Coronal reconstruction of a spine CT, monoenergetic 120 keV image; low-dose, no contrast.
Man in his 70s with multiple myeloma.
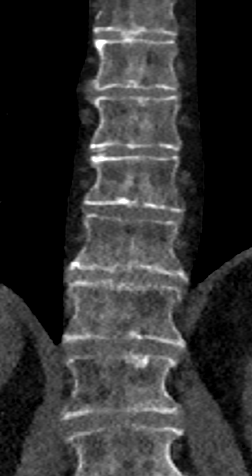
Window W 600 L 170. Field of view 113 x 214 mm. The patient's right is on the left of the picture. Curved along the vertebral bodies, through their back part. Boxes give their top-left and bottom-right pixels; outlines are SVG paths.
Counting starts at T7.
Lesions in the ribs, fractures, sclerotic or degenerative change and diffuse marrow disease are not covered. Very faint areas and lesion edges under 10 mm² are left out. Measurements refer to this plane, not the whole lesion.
Levels shown: T7 to L2.
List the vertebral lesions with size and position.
| Finding | Size | Location |
|---|---|---|
| osteolytic lesion | partly shown | in 2 parts, x1=95 y1=0 x2=113 y2=26 and x1=119 y1=0 x2=129 y2=11 |
| osteolytic lesion | 8 by 7 mm | x1=145 y1=49 x2=161 y2=65 |
| osteolytic lesion | 9 by 5 mm | x1=104 y1=168 x2=122 y2=181 |
| osteolytic lesion | 8 by 6 mm | x1=158 y1=169 x2=170 y2=185 |
| osteolytic lesion | 5 by 3 mm | x1=125 y1=225 x2=134 y2=232 |
| osteolytic lesion | 7 by 5 mm | x1=111 y1=362 x2=126 y2=374 |
| osteolytic lesion | 6 by 3 mm | x1=88 y1=450 x2=100 y2=456 |
| osteolytic lesion | 4 by 3 mm | x1=143 y1=461 x2=150 y2=469 |